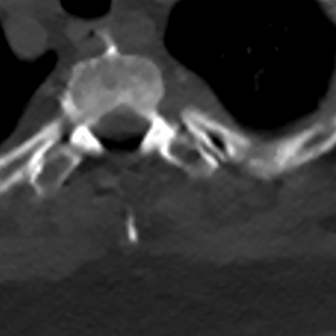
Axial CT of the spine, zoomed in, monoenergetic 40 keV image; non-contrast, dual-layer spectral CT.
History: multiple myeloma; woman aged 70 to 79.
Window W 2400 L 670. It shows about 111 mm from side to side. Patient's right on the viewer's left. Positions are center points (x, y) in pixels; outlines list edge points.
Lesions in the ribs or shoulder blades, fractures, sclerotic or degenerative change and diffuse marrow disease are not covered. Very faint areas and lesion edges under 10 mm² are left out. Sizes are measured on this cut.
The slice lies in the thoracic spine.
Findings:
No lytic lesion is recorded on this cut.